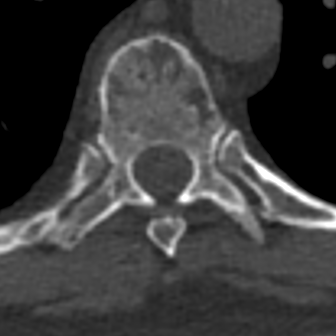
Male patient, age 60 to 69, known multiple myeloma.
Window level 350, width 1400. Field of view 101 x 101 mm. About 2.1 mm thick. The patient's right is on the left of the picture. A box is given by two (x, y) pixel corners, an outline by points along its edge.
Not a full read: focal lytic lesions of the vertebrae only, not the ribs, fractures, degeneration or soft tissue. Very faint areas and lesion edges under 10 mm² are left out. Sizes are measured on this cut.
Axial CT slice, enlarged on the vertebra, standard (polyenergetic) image; non-contrast, dual-layer spectral CT.
The slice lies in the thoracic spine.
Levels in the slice: T8 and T9.
Findings:
- 12 x 6 mm lytic lesion, outline (110, 75) (115, 75) (123, 83) (126, 95) (118, 96) (114, 92) (110, 94) (109, 115) (108, 90) (113, 87) (108, 79).
- 15 x 8 mm lytic lesion, outline (154, 41) (165, 43) (175, 50) (182, 65) (177, 76) (174, 58) (168, 58) (158, 70) (148, 58) (137, 62) (134, 51) (137, 49) (149, 54).
- 12 x 6 mm lytic lesion, outline (191, 88) (199, 88) (204, 92) (205, 106) (214, 112) (212, 120) (201, 123) (199, 109) (183, 99) (183, 93).